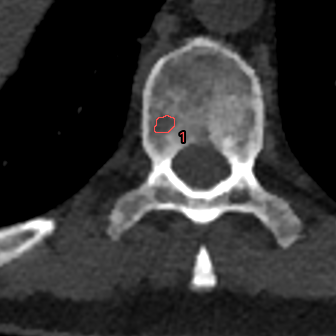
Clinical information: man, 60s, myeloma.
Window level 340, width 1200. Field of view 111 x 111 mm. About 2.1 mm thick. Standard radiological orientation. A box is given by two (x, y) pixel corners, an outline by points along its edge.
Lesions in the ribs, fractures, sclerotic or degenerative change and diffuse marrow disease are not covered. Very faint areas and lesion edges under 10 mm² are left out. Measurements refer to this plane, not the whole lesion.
Spine CT, axial close-up, monoenergetic 40 keV image; low-dose, no contrast.
Thoracic spine.
Levels in the slice: T9 and T10.
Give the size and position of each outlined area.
1. Lytic lesion, 7 x 5 mm, at (155, 116)-(173, 131).